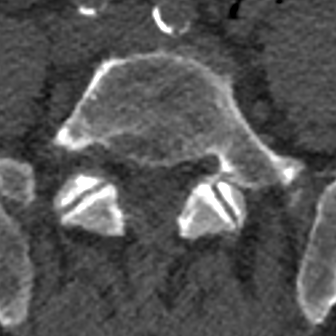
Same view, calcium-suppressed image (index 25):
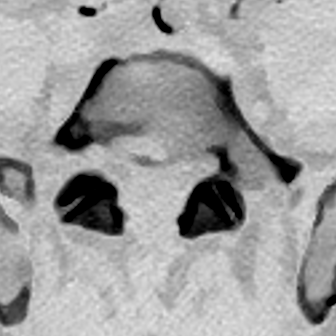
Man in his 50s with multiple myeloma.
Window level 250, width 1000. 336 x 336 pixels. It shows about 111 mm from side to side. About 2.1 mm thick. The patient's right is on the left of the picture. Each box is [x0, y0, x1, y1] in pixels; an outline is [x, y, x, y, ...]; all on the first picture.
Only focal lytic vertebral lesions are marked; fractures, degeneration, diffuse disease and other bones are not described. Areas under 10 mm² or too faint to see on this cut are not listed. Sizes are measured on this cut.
First image: axial CT of the spine, zoomed in, standard (polyenergetic) image; non-contrast, dual-layer spectral CT.
The slice lies in the lumbar spine.
Spine lesions on this image:
Focal lytic lesion, 12 x 8 mm, outline [117, 134, 142, 137, 143, 154, 139, 156, 130, 152, 122, 159, 116, 157, 110, 149, 110, 138]. Focal lytic lesion, 14 x 7 mm, outline [143, 62, 159, 68, 159, 73, 156, 73, 148, 82, 135, 80, 122, 85, 121, 81, 126, 78, 129, 65, 139, 65].
In all, two focal lytic lesions on this image. The largest measures 14 x 7 mm.